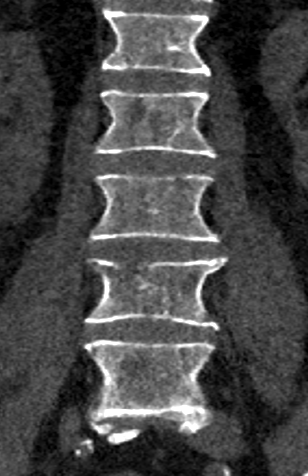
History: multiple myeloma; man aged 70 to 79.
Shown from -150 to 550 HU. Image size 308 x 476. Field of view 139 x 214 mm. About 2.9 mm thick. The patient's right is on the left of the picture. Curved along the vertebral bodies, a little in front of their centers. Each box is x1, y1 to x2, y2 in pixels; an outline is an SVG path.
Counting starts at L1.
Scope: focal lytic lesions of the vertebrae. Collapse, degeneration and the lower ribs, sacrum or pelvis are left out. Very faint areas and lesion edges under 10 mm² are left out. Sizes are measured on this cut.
Coronal CT reformat of the spine, conventional reconstruction; low-dose technique without contrast.
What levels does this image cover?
The image shows L1 to L5.
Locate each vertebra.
L1: x1=102 y1=10 x2=210 y2=74
L2: x1=96 y1=90 x2=214 y2=155
L3: x1=92 y1=176 x2=218 y2=241
L4: x1=85 y1=257 x2=225 y2=328
L5: x1=85 y1=340 x2=214 y2=419
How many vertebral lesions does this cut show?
Five focal lytic lesions.
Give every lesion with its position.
11 x 7 mm focal lytic lesion, at x1=131 y1=99 x2=145 y2=121; attenuation near 40 HU.
6 x 4 mm focal lytic lesion, in 2 parts (size of the first), x1=148 y1=120 x2=158 y2=131 and x1=149 y1=111 x2=159 y2=116.
15 x 6 mm focal lytic lesion, at x1=106 y1=266 x2=138 y2=278; attenuation near 60 HU.
11 x 6 mm focal lytic lesion, at x1=182 y1=272 x2=197 y2=293; attenuation near 50 HU.
13 x 9 mm focal lytic lesion, outline M137 353L145 359V367L142 372L136 373L131 380L130 376L121 365L123 361L129 358H134L136 361L138 359Z; attenuation near 60 HU.